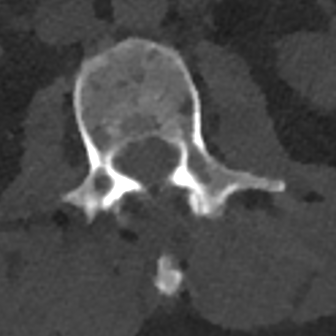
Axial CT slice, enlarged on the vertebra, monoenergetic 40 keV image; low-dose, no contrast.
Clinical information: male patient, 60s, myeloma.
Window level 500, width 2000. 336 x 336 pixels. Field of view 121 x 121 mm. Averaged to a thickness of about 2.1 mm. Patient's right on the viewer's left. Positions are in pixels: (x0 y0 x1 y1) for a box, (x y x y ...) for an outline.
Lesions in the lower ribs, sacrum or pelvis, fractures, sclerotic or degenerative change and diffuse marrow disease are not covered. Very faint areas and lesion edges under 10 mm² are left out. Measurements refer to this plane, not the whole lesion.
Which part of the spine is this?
The slice lies in the lumbar spine.
The slice cuts parts of L1 and L2.
L2 lies at (63 39 284 217).
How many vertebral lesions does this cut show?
One lytic lesion.
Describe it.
8 x 5 mm lytic lesion, at (177 94 192 116).